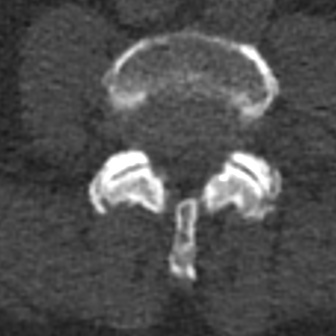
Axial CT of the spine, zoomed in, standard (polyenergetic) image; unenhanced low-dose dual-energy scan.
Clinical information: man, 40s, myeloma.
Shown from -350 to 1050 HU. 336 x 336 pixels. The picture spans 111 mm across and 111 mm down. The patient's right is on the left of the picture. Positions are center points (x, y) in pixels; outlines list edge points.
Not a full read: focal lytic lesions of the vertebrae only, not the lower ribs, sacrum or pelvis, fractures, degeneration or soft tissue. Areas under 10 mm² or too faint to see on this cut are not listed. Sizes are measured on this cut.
Region: lumbar spine.
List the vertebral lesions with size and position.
No lytic lesion was outlined on this cut.